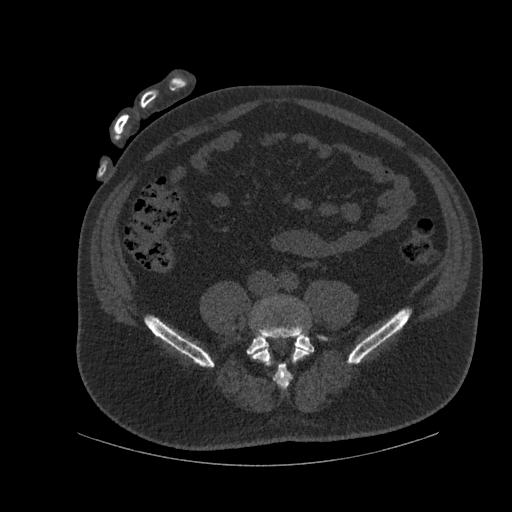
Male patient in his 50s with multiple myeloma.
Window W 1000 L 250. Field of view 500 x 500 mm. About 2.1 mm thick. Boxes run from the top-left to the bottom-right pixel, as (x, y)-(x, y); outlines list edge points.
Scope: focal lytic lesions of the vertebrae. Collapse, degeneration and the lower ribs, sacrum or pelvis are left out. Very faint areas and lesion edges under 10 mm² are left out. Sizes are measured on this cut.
Transverse CT image of the body, conventional image; low-dose technique without contrast.
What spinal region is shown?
Region: lumbar spine.
The slice cuts parts of L4 and L5.
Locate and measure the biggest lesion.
No lytic lesion was outlined on this cut.